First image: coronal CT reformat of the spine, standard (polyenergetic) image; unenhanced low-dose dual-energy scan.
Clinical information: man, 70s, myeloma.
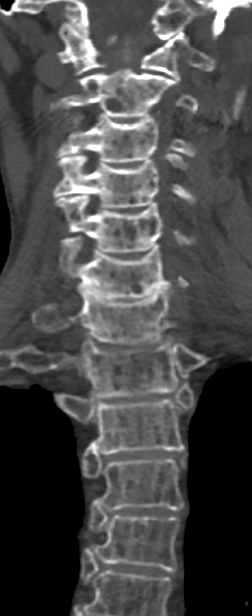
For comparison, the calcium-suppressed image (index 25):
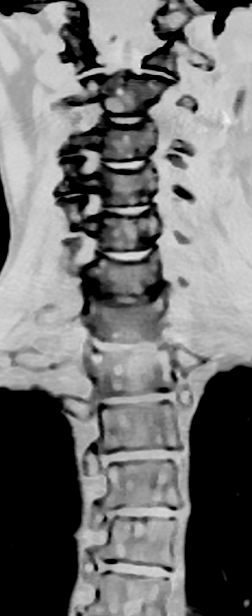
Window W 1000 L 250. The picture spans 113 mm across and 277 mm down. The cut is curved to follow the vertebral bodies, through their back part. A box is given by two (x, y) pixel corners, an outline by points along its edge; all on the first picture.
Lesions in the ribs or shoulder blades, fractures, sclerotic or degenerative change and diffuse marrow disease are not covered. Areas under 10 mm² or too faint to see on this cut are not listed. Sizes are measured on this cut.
Vertebrae in view: C1 to T5.
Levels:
C1: (59, 24)-(214, 79)
C2: (55, 72)-(197, 116)
C3: (59, 115)-(194, 162)
C4: (52, 154)-(192, 207)
C5: (56, 195)-(190, 252)
C6: (59, 237)-(188, 299)
C7: (33, 284)-(174, 343)
T1: (85, 341)-(177, 397)
T2: (94, 400)-(183, 454)
T3: (102, 459)-(183, 509)
T4: (96, 515)-(178, 570)
T5: (85, 571)-(171, 615)
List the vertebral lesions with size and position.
Lytic lesion, 7 x 4 mm, at (192, 54)-(207, 62). Lytic lesion, 9 x 6 mm, at (106, 98)-(123, 111). 6 x 5 mm lytic lesion, seen as 2 separate areas, of which the first was measured, (141, 220)-(154, 231) and (125, 227)-(134, 237). 5 x 4 mm lytic lesion, at (114, 365)-(122, 374). 14 x 5 mm lytic lesion, at (157, 351)-(171, 380); about 30 HU inside. 5 x 3 mm lytic lesion, at (120, 417)-(126, 426). Lytic lesion, 5 x 4 mm, at (167, 433)-(175, 443). 10 x 4 mm lytic lesion, at (109, 469)-(118, 488). Lytic lesion, 7 x 6 mm, seen as 3 separate areas, of which the first was measured, (165, 489)-(177, 503), (159, 471)-(166, 484) and (154, 492)-(160, 501). Lytic lesion, 6 x 4 mm, at (116, 544)-(125, 556). Lytic lesion, 5 x 3 mm, at (148, 532)-(156, 540). 6 x 5 mm lytic lesion, at (159, 549)-(170, 561). Lytic lesion, partly visible, seen as 2 separate areas, outline (154, 585) (158, 588) (155, 599) (152, 599) (150, 603) (147, 599) (144, 600) (137, 613) (125, 615) (124, 605) (140, 596) (149, 597) and (109, 598)-(118, 612); about 0 HU inside.
In all, 13 lytic lesions on this image.